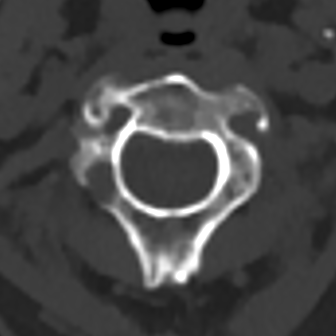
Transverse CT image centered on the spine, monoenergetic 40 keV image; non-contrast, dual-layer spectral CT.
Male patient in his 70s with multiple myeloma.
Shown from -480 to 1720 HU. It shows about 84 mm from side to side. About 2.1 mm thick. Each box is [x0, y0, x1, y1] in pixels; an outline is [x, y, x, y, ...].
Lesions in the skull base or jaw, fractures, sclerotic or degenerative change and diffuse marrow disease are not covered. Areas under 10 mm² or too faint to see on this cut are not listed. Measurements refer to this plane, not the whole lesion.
Level: C2.
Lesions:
| Label | Size on this cut | Position |
|---|---|---|
| lytic lesion | 8 x 6 mm | [89, 163, 111, 192] |